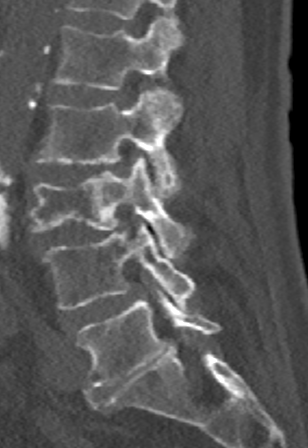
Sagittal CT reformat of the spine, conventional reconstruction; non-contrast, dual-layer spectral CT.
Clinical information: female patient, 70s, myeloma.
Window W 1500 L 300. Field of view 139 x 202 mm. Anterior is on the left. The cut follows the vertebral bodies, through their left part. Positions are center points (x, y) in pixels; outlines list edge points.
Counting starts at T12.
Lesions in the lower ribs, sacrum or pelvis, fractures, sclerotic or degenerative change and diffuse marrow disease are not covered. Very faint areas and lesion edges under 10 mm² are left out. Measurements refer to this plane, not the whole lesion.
Levels shown: T12 to L5.
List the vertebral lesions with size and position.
25 x 13 mm focal lytic lesion, seen as 3 separate areas, of which the first was measured, center (64, 203), center (66, 184) and center (118, 191). Focal lytic lesion, 11 x 10 mm, at center (71, 262).
In all, two focal lytic lesions on this image. Largest: 25 x 13 mm.